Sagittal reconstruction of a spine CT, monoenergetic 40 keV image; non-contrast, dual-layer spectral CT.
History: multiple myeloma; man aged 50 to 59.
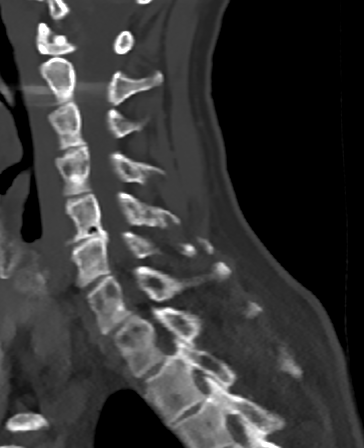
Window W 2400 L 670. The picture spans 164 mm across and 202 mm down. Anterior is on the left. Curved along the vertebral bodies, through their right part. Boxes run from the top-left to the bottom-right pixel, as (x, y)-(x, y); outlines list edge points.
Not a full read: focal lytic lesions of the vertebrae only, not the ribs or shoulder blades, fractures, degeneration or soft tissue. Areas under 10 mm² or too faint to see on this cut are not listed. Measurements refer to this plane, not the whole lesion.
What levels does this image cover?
The image shows C1 to T4.
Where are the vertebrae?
C1: (37, 22)-(133, 54); C2: (41, 58)-(161, 104); C3: (49, 102)-(140, 147); C4: (57, 145)-(160, 194); C5: (65, 193)-(177, 240); C6: (72, 232)-(194, 287); C7: (88, 263)-(230, 333); T1: (115, 303)-(258, 376); T2: (146, 340)-(298, 422); T3: (173, 379)-(284, 447); T4: (234, 427)-(280, 447)
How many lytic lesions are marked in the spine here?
Two lytic lesions.
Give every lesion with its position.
- Lytic lesion, 5 x 3 mm, at (106, 285)-(115, 295).
- Lytic lesion, 9 x 4 mm, at (203, 357)-(218, 370).